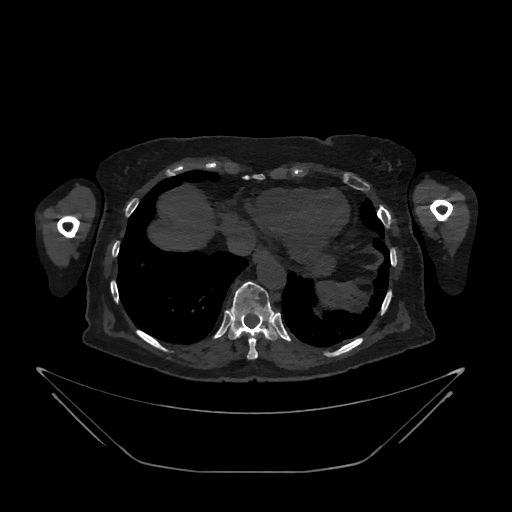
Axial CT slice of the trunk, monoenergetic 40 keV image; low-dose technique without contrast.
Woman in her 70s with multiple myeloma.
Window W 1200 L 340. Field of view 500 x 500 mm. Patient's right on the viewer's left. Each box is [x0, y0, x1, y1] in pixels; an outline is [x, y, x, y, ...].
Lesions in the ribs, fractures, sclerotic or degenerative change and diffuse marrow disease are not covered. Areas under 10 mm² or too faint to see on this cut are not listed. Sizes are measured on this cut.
The slice lies in the thoracic spine.
The slice cuts parts of T10 and T11.
The vertebra's cross-section is at [228, 282, 277, 339].
Findings:
Lytic lesion, 6 by 5 mm, at [248, 284, 253, 288]. 15 by 9 mm lytic lesion, at [258, 291, 266, 305]. Lytic lesion, 9 by 6 mm, at [262, 321, 269, 328].
Summary: three lytic lesions. The largest measures 15 by 9 mm.